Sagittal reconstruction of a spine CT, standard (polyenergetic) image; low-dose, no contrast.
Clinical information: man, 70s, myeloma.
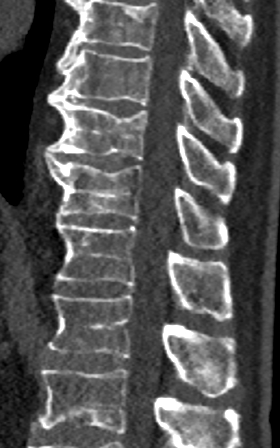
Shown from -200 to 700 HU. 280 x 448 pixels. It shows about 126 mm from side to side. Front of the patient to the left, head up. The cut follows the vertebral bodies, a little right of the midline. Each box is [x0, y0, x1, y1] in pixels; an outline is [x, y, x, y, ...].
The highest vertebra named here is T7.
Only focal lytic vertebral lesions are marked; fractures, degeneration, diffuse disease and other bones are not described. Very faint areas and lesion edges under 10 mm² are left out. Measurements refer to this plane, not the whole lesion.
Vertebrae in view: T7 to L3.
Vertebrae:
T7: [197, 0, 253, 44]; T8: [59, 0, 242, 95]; T9: [50, 51, 242, 151]; T10: [48, 98, 235, 203]; T11: [46, 154, 227, 247]; T12: [56, 220, 231, 319]; L1: [48, 295, 236, 397]; L2: [39, 369, 238, 447]; L3: [30, 442, 123, 447]
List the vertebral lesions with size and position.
| Finding | Size | Location |
|---|---|---|
| osteolytic lesion | 5 x 4 mm | [143, 19, 151, 28] |
| osteolytic lesion | 16 x 5 mm | [89, 56, 100, 91] |
| osteolytic lesion | 8 x 6 mm | [74, 172, 88, 188] |
| osteolytic lesion | 6 x 5 mm | [54, 381, 66, 393] |